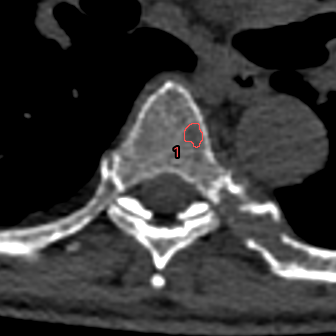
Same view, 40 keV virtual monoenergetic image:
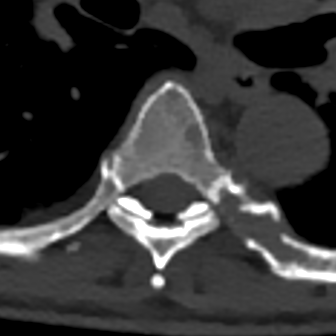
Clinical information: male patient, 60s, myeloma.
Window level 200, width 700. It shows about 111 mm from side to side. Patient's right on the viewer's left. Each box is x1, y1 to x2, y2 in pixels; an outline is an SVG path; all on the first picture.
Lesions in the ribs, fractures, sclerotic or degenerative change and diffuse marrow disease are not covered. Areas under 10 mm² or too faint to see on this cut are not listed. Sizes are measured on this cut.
Top picture: transverse CT image centered on the spine, conventional reconstruction; unenhanced low-dose dual-energy scan.
Thoracic spine.
Levels in the slice: T6 and T7.
Vertebra: x1=110 y1=82 x2=221 y2=267.
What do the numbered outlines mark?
1. 8 by 5 mm focal lytic lesion, at x1=185 y1=124 x2=201 y2=146.